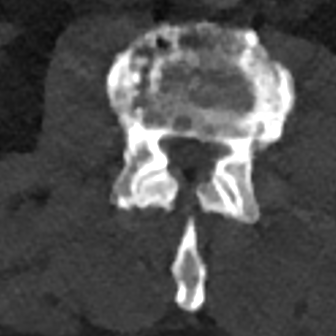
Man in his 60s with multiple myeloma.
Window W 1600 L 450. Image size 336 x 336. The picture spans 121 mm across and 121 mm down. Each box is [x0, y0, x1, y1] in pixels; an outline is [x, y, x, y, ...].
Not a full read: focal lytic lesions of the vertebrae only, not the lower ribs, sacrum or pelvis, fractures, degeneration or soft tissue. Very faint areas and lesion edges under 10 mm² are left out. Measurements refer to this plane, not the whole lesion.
Transverse CT image centered on the spine, virtual monoenergetic reconstruction at 40 keV; unenhanced low-dose dual-energy scan.
Region: lumbar spine.
Levels in the slice: L2 and L3.
The vertebra's cross-section is at [107, 23, 293, 220].
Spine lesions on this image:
[{"label": "focal lytic lesion", "size": "21 x 9 mm", "location": "seen as 3 separate areas, of which the first was measured, outline [149, 64, 151, 66, 147, 73, 149, 83, 147, 94, 152, 102, 151, 109, 158, 114, 158, 117, 152, 122, 145, 121, 148, 113, 146, 109, 140, 106, 132, 108, 134, 98, 140, 93, 138, 85, 142, 81, 142, 69], [179, 31, 211, 49] and outline [158, 38, 168, 43, 165, 49, 154, 52, 149, 59, 136, 53, 135, 51, 139, 47, 148, 47, 154, 50]"},
{"label": "focal lytic lesion", "size": "6 x 5 mm", "location": "[175, 115, 190, 128]"}]